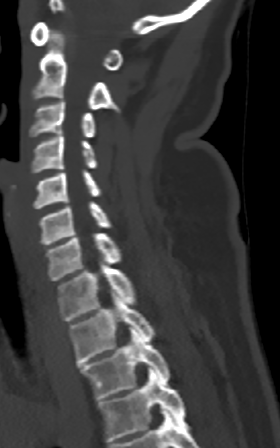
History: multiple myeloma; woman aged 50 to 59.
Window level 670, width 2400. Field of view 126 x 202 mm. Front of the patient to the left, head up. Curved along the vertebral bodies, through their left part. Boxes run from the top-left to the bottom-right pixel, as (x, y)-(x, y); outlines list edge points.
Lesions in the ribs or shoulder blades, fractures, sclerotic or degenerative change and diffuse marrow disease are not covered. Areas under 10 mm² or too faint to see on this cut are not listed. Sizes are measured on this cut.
Sagittal CT reformat of the spine, 40 keV virtual monoenergetic image; low-dose, no contrast.
Levels shown: C1 to T5.
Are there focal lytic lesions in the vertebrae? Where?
| Label | Size on this cut | Position |
|---|---|---|
| focal lytic lesion | 4 x 3 mm | (47, 66)-(56, 72) |